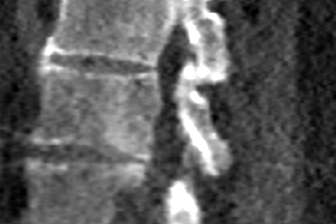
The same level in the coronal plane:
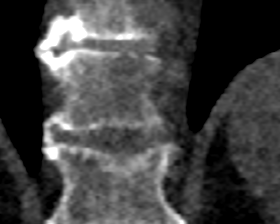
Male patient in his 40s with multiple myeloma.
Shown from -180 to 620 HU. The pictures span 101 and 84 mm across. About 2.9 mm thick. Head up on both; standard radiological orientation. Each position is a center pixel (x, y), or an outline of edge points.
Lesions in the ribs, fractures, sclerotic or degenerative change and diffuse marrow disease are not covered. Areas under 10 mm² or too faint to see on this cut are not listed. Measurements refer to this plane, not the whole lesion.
Sagittal and coronal CT close-ups of one vertebra, conventional reconstruction; low-dose, no contrast.
Region: thoracic spine.
The pictures are centered on T11. Neighbors in view: T10 and T12.
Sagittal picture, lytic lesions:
Focal osteolytic lesion, 10 mm, at center (61, 126). Focal osteolytic lesion, 12 mm, at center (84, 87).
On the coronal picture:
21 mm focal osteolytic lesion, at center (108, 111). 14 mm focal osteolytic lesion, at center (128, 72). Partly visible focal osteolytic lesion, at center (79, 212).
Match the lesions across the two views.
Sagittal center (61, 126) matches coronal center (108, 111); AP 10 mm, transverse 21 mm, craniocaudal 7 mm.